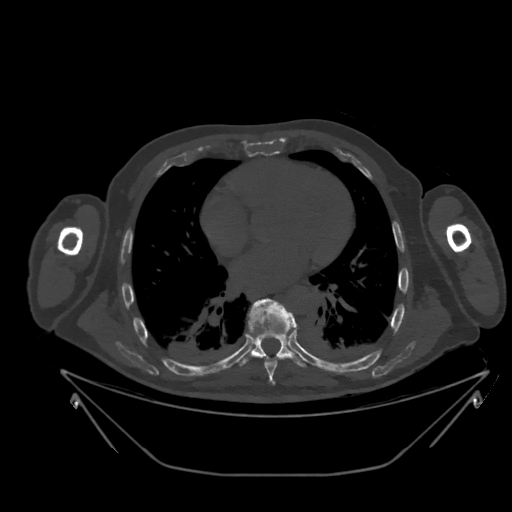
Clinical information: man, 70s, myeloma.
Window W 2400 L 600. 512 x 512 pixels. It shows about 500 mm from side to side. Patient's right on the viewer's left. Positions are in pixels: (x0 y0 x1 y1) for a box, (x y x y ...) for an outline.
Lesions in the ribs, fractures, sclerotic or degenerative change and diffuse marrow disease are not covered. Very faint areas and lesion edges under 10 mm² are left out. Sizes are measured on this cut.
Axial CT slice of the trunk, monoenergetic 40 keV image; low-dose technique without contrast.
Thoracic spine.
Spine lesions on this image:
No focal lytic lesion is marked on this image.